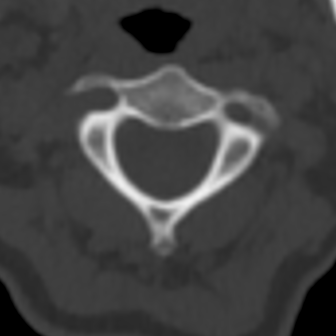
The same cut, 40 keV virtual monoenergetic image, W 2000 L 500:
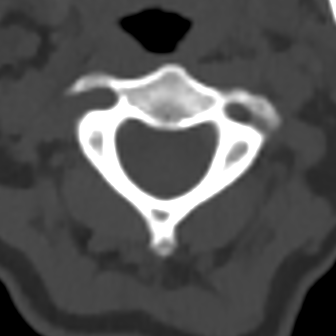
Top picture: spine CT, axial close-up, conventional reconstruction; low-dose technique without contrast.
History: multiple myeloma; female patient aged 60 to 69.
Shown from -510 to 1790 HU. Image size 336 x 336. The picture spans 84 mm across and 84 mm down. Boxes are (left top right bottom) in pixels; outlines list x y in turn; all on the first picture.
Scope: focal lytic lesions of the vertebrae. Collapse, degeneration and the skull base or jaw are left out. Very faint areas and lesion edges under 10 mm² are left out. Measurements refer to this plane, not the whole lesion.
This is C2.
C2 lies at (68 64 278 254).
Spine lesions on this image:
No lytic lesion is recorded on this cut.